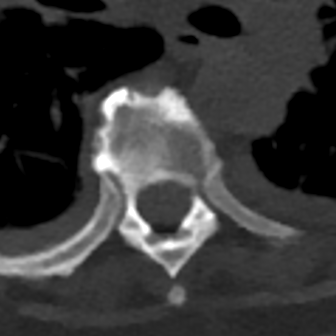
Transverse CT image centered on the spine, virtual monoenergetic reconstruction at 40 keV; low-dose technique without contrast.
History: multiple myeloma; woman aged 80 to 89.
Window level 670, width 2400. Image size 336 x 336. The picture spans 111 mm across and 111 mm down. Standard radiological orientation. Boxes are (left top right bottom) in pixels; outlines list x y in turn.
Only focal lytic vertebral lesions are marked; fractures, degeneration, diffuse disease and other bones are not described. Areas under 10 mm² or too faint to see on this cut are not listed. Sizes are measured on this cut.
Thoracic spine.
The vertebra's cross-section is at (94 89 214 235).
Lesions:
No lytic lesion is recorded on this cut.